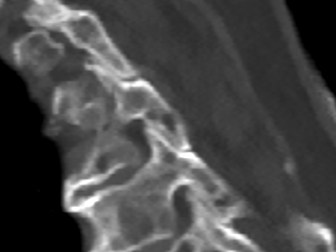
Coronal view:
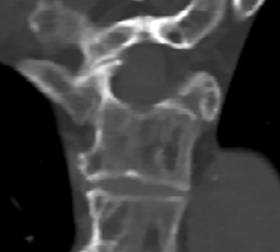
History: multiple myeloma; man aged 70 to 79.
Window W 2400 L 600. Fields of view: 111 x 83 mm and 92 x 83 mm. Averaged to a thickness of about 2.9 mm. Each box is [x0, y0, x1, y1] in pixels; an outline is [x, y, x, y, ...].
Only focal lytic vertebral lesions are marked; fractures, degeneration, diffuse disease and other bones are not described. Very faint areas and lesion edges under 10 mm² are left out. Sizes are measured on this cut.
Spine CT, one level in sagittal and coronal reformats, virtual monoenergetic reconstruction at 40 keV; low-dose, no contrast.
Region: thoracic spine.
Centered on T5. Also in view: T3, T4, T6 and T7.
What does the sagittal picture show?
6 mm focal osteolytic lesion, at [97, 154, 108, 171].
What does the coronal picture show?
Focal osteolytic lesion, 7 mm, at [87, 154, 100, 173]. Focal osteolytic lesion, 16 mm, outline [177, 127, 180, 128, 180, 135, 176, 141, 177, 155, 174, 159, 174, 169, 169, 169, 164, 164, 164, 150, 161, 146, 154, 150, 151, 161, 147, 162, 140, 148, 155, 140, 171, 141, 173, 131]. Focal osteolytic lesion, 12 mm, in 2 parts (size of the first), [101, 207, 124, 239] and [143, 224, 160, 251].
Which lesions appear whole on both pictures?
Sagittal [97, 154, 108, 171] matches coronal [87, 154, 100, 173]; AP 4 mm, transverse 4 mm, craniocaudal 6 mm.